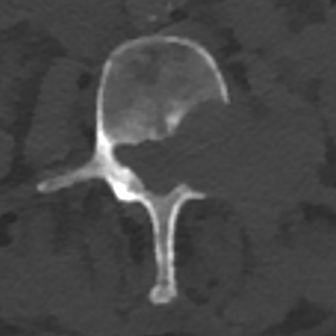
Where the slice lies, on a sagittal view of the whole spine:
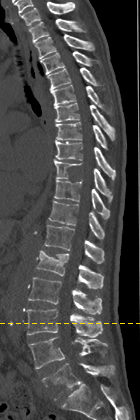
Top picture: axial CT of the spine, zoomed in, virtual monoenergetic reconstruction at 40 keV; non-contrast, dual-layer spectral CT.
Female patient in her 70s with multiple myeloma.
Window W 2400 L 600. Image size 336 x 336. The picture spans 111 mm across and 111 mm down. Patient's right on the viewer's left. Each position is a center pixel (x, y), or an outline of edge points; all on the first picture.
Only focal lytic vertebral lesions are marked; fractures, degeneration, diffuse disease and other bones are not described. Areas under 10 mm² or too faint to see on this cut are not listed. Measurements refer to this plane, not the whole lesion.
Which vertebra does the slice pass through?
Level: L3.
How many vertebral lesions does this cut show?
One focal lytic lesion.
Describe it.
Focal lytic lesion, 13 x 10 mm, at center (145, 64).